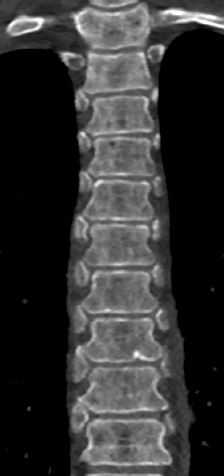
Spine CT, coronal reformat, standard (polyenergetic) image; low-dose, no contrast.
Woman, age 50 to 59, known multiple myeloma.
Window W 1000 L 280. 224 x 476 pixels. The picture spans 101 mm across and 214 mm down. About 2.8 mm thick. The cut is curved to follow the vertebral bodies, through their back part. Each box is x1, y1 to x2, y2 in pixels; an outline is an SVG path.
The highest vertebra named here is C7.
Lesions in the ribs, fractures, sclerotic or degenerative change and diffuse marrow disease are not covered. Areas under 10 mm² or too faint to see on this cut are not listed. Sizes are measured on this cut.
Levels shown: C7 to T11.
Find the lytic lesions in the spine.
No lytic lesion is recorded on this cut.